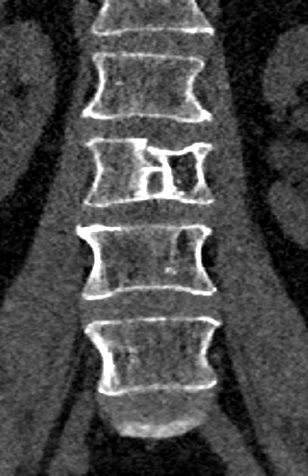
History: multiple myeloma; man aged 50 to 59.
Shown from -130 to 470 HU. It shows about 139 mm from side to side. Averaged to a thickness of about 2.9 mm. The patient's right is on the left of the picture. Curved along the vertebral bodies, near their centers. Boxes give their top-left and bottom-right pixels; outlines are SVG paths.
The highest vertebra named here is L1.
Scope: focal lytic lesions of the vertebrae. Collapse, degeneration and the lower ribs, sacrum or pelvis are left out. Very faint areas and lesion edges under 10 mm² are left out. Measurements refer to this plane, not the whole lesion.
Coronal reconstruction of a spine CT, standard (polyenergetic) image; non-contrast, dual-layer spectral CT.
Vertebrae in view: L1 to L5.
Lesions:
Focal lytic lesion, 17 by 12 mm, in 2 parts (size of the first), x1=169 y1=154 x2=196 y2=190 and x1=149 y1=173 x2=161 y2=190. 16 by 7 mm focal lytic lesion, at x1=177 y1=230 x2=194 y2=262. Focal lytic lesion, 7 by 5 mm, at x1=114 y1=353 x2=128 y2=365.
In all, three focal lytic lesions on this image. The largest measures 17 by 12 mm.